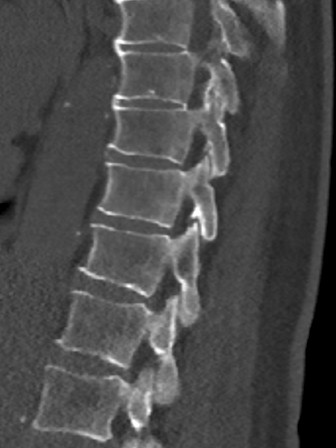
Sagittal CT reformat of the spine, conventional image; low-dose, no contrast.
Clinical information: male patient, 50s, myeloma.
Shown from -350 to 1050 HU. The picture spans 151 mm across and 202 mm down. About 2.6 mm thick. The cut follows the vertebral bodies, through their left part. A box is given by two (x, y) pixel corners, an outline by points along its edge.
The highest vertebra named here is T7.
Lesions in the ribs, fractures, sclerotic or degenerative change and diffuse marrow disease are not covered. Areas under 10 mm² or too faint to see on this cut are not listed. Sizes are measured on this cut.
Vertebrae in view: T7 to L2.
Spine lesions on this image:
Lytic lesion, 6 x 4 mm, at (178, 258)-(187, 270).
Summary: one lytic lesion.